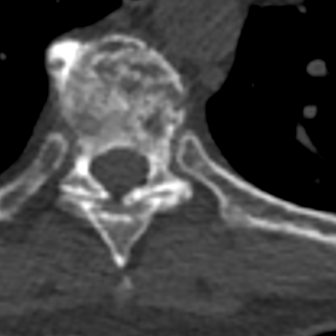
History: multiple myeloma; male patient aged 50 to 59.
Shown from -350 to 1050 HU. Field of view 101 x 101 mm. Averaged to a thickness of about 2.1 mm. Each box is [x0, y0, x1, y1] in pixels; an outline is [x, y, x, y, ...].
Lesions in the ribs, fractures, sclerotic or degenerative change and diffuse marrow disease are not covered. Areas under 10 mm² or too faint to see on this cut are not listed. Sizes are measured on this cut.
Axial CT slice, enlarged on the vertebra, standard (polyenergetic) image; unenhanced low-dose dual-energy scan.
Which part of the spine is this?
Region: thoracic spine.
Vertebra: [49, 35, 188, 206].
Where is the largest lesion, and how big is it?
11 x 5 mm focal osteolytic lesion, in 2 parts (size of the first), outline [155, 84, 170, 84, 185, 99, 185, 104, 177, 108, 164, 90, 154, 91] and [145, 114, 162, 135].
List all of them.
5 x 2 mm focal osteolytic lesion, at [98, 65, 113, 73].
6 x 3 mm focal osteolytic lesion, at [104, 42, 123, 51].
8 x 3 mm focal osteolytic lesion, at [134, 65, 159, 76].
11 x 5 mm focal osteolytic lesion, in 2 parts (size of the first), outline [155, 84, 170, 84, 185, 99, 185, 104, 177, 108, 164, 90, 154, 91] and [145, 114, 162, 135].